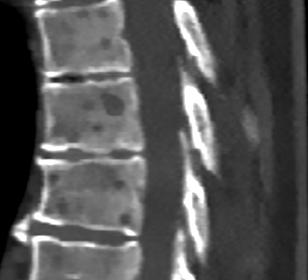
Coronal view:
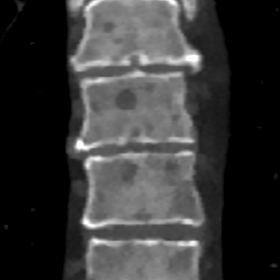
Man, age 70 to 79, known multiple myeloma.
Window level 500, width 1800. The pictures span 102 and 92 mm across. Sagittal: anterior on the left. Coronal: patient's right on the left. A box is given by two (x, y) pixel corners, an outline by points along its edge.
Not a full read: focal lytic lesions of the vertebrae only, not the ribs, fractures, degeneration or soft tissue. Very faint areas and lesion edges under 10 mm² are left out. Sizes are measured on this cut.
Spine CT, one level in sagittal and coronal reformats, monoenergetic 40 keV image; non-contrast, dual-layer spectral CT.
The pictures show the thoracic spine.
Centered on T7. Neighbors in view: T6, T8 and T9.
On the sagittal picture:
Osteolytic lesion, 9 by 5 mm, at (53, 123)-(79, 142).
Osteolytic lesion, 9 by 6 mm, at (101, 94)-(123, 115).
Osteolytic lesion, 5 by 3 mm, at (56, 198)-(67, 212).
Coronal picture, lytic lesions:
- Osteolytic lesion, 7 by 6 mm, at (116, 90)-(135, 109).
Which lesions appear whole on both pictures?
The lesion at (101, 94)-(123, 115) (sagittal) is the one at (116, 90)-(135, 109) (coronal): 7 mm front to back, 6 mm side to side, 7 mm tall.